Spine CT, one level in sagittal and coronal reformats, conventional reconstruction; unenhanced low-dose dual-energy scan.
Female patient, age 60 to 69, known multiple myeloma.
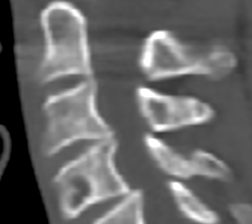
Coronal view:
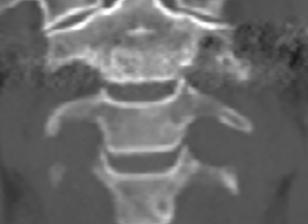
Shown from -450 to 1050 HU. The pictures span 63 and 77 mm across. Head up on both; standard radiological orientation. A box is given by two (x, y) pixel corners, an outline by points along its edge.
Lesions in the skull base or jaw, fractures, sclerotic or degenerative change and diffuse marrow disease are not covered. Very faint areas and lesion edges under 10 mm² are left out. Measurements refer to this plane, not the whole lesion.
Region: cervical spine.
The pictures are centered on C3. Also in view: C1, C2, C4 and C5.
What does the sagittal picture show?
0.6 x 0.4 cm osteolytic lesion, at (73, 177)-(89, 201).
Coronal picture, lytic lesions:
No focal lytic lesion is marked on this image.